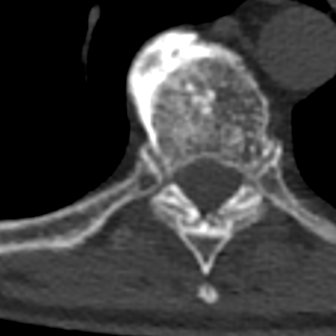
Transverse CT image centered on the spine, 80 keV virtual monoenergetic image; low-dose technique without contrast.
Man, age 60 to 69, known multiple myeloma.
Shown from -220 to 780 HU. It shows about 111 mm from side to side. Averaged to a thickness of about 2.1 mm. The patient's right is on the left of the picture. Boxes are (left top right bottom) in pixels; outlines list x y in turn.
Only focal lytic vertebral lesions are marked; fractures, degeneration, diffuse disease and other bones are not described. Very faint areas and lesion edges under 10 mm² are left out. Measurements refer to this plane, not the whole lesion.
The slice lies in the thoracic spine.
Vertebra: (129 34 270 272).
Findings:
1.4 x 0.6 cm focal osteolytic lesion, seen as 3 separate areas, of which the first was measured, outline (219 87 232 88 245 106 255 103 252 112 238 113 234 107 236 101 233 98 228 103 220 101 216 92), (218 109 229 122) and (240 149 250 160).
In all, one focal osteolytic lesion on this image.